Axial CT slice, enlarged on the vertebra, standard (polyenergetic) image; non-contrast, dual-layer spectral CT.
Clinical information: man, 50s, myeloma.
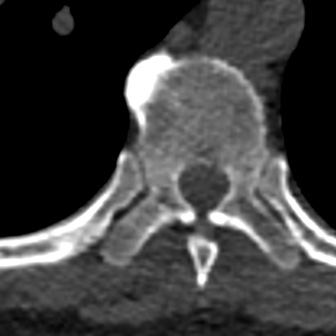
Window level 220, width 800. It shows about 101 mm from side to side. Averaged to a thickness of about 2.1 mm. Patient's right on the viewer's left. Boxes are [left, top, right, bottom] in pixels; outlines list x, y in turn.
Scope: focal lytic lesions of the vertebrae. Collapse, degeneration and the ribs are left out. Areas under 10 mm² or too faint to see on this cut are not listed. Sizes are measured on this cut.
Thoracic spine.
The slice cuts parts of T8 and T9.
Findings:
Focal lytic lesion, 14 x 8 mm, at [149, 99, 176, 144].